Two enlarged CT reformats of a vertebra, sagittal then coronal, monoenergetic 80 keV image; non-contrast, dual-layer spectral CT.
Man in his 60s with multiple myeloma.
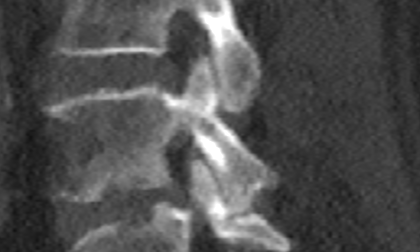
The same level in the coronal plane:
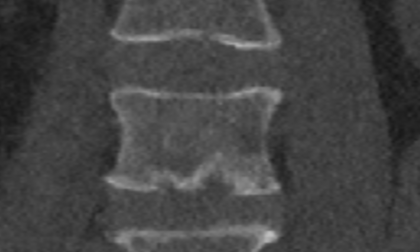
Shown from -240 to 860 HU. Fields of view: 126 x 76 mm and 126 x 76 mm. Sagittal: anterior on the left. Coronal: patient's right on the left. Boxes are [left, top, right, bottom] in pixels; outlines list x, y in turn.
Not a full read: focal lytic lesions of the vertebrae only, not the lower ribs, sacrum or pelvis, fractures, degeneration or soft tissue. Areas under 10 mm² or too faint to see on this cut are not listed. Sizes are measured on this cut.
Region: lumbar spine.
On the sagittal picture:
Focal osteolytic lesion, 2.6 x 1.5 cm, outline [101, 100, 138, 100, 139, 109, 137, 114, 126, 119, 123, 127, 101, 127, 97, 131, 101, 149, 89, 161, 79, 164, 78, 151, 81, 147, 79, 140, 71, 136, 69, 126, 77, 114, 72, 109].
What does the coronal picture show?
0.6 x 0.3 cm focal osteolytic lesion, at [157, 101, 174, 112]. Focal osteolytic lesion, 2.1 x 1.7 cm, outline [255, 93, 265, 96, 267, 104, 261, 109, 263, 113, 260, 117, 260, 133, 257, 136, 257, 152, 247, 154, 242, 151, 242, 143, 233, 128, 215, 125, 207, 119, 227, 115, 218, 108, 224, 105, 212, 102, 211, 99, 235, 101]. Focal osteolytic lesion, partly visible, outline [223, 237, 243, 237, 247, 240, 247, 245, 238, 246, 237, 251, 214, 251, 204, 247, 210, 243, 219, 243].
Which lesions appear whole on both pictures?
The lesion at [69, 100, 139, 164] (sagittal) is the one at [207, 93, 267, 154] (coronal): 21 mm front to back, 18 mm side to side, 19 mm tall.